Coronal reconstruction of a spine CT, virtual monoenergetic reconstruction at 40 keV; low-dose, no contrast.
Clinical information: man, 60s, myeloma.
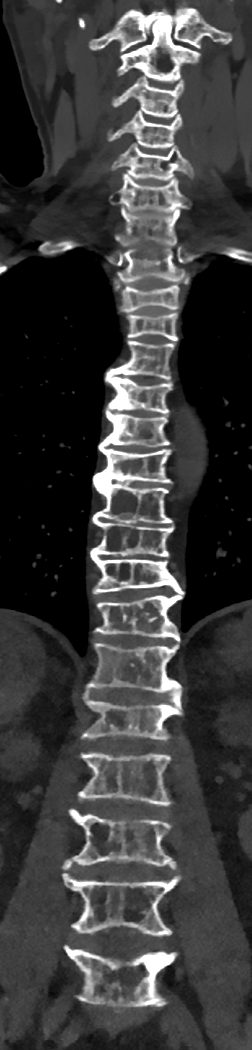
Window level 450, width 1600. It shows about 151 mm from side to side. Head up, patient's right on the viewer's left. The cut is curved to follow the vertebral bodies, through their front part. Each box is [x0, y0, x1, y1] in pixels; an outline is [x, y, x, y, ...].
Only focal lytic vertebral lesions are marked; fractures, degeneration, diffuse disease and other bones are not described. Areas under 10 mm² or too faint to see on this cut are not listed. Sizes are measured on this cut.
Vertebrae in view: C1 to L5.
Spine lesions on this image:
- Lytic lesion, 1.5 x 1.1 cm, at [154, 48, 173, 72].
- Lytic lesion, 1.3 x 0.6 cm, at [160, 152, 177, 170].
- Lytic lesion, 0.8 x 0.3 cm, at [134, 191, 140, 204].
- Lytic lesion, 0.8 x 0.3 cm, at [159, 193, 164, 204].
- Lytic lesion, 0.6 x 0.3 cm, at [132, 226, 137, 235].
- Lytic lesion, 1.1 x 0.5 cm, at [157, 254, 166, 270].
- Lytic lesion, 0.5 x 0.4 cm, at [164, 293, 172, 299].
- Lytic lesion, 0.8 x 0.3 cm, seen as 3 separate areas, of which the first was measured, [165, 321, 170, 333], [136, 319, 142, 330] and [146, 323, 152, 328].
- Lytic lesion, 0.8 x 0.3 cm, seen as 2 separate areas, of which the first was measured, [160, 352, 164, 364] and [151, 360, 158, 368].
- Lytic lesion, 0.9 x 0.6 cm, seen as 2 separate areas, of which the first was measured, [152, 394, 161, 406] and [139, 392, 146, 401].
- Lytic lesion, 0.8 x 0.5 cm, at [139, 430, 152, 438].
- Lytic lesion, 1.6 x 1.0 cm, seen as 2 separate areas, of which the first was measured, [117, 458, 142, 474] and [147, 457, 159, 471].
- Lytic lesion, 3.2 x 1.5 cm, seen as 2 separate areas, of which the first was measured, outline [119, 490, 128, 491, 136, 496, 139, 503, 143, 500, 151, 505, 158, 502, 158, 519, 152, 519, 149, 515, 140, 514, 138, 508, 134, 512, 125, 511, 112, 513, 110, 510, 112, 495] and [146, 494, 153, 500].
- Lytic lesion, 2.2 x 1.5 cm, seen as 2 separate areas, of which the first was measured, [104, 526, 138, 551] and [143, 530, 161, 546].
- Lytic lesion, 1.5 x 1.1 cm, seen as 2 separate areas, of which the first was measured, [107, 564, 130, 581] and [134, 564, 156, 583].
- Lytic lesion, 2.3 x 1.6 cm, seen as 2 separate areas, of which the first was measured, outline [146, 602, 152, 604, 163, 619, 160, 622, 159, 628, 157, 630, 150, 629, 148, 632, 146, 632, 143, 629, 139, 629, 136, 625, 136, 622, 138, 620, 136, 614, 133, 613, 129, 616, 126, 614, 126, 610, 129, 608, 132, 611, 136, 611, 138, 608, 142, 609] and [108, 607, 131, 630].
- Lytic lesion, 1.8 x 1.6 cm, seen as 2 separate areas, of which the first was measured, [121, 656, 151, 683] and [145, 651, 159, 665].
- Lytic lesion, 1.7 x 1.2 cm, at [105, 710, 126, 730].
- Lytic lesion, 0.7 x 0.4 cm, at [139, 719, 145, 730].
- Lytic lesion, 2.2 x 1.0 cm, seen as 3 separate areas, of which the first was measured, [139, 760, 156, 796], [123, 763, 129, 792] and [107, 773, 117, 792].
- Lytic lesion, 2.3 x 1.5 cm, seen as 3 separate areas, of which the first was measured, [90, 823, 120, 854], outline [150, 829, 153, 829, 155, 833, 155, 848, 157, 850, 156, 853, 163, 858, 162, 861, 159, 861, 158, 859, 153, 859, 149, 855, 146, 848, 144, 835] and [125, 829, 133, 840].
- Lytic lesion, 2.3 x 1.9 cm, seen as 3 separate areas, of which the first was measured, outline [126, 887, 141, 888, 143, 889, 144, 894, 152, 894, 155, 897, 154, 899, 149, 900, 150, 907, 141, 912, 143, 917, 138, 922, 126, 921, 123, 917], [83, 886, 107, 921] and [111, 896, 119, 903].
- Lytic lesion, 2.6 x 1.9 cm, seen as 4 separate areas, of which the first was measured, outline [139, 965, 143, 965, 145, 967, 146, 973, 133, 988, 133, 996, 127, 995, 124, 997, 121, 993, 120, 983, 117, 980, 110, 983, 107, 982, 103, 976, 105, 970, 109, 973, 110, 971, 117, 970, 121, 967, 136, 968], [92, 961, 106, 970], [97, 983, 104, 992] and [112, 990, 117, 1000].